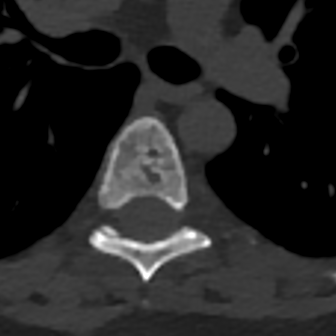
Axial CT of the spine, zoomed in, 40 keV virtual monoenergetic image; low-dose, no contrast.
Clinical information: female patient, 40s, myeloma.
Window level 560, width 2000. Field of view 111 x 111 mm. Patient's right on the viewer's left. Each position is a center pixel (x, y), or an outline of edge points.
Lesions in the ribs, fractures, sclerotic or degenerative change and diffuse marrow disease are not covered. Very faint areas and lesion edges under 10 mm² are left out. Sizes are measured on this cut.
Thoracic spine.
The slice passes through T6.
Spine lesions on this image:
Lytic lesion, 7 x 4 mm, at center (151, 175).
Total: one lytic lesion.